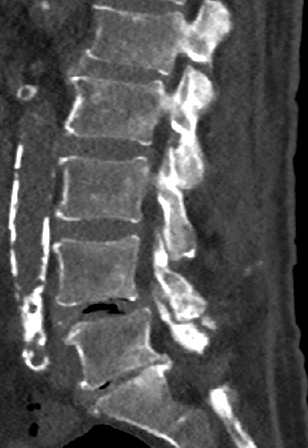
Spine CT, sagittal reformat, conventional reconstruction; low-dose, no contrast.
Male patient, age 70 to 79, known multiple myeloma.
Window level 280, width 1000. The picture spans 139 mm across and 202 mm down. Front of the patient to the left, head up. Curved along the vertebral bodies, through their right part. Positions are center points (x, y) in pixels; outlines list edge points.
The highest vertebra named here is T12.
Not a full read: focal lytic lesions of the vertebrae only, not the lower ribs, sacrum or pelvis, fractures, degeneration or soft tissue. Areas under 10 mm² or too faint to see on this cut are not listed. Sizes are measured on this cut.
Levels shown: T12 to L5.
Findings:
[{"label": "osteolytic lesion", "size": "6 x 4 mm", "location": "center (129, 331)"}]